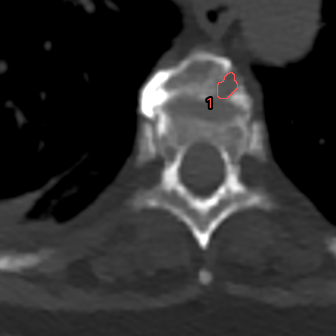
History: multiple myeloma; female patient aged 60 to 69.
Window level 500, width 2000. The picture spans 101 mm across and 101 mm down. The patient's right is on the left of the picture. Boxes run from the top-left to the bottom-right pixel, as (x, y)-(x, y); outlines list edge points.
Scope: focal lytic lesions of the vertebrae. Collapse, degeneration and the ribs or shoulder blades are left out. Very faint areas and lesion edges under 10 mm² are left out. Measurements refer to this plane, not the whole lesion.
Transverse CT image centered on the spine, monoenergetic 40 keV image; non-contrast, dual-layer spectral CT.
Region: thoracic spine.
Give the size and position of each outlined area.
1. 0.8 x 0.5 cm osteolytic lesion, at (218, 73)-(236, 97).